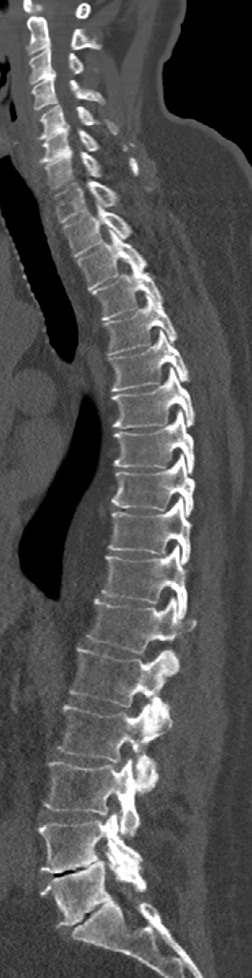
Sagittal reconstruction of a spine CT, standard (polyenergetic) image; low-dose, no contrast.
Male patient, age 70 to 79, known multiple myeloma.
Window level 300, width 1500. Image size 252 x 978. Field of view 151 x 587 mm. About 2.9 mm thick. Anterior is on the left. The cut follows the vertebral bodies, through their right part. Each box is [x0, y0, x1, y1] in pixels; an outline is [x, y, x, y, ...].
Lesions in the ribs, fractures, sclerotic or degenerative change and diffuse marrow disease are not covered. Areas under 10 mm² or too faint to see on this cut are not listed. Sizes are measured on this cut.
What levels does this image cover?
The image shows C1 to L5.
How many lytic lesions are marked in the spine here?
Two focal lytic lesions.
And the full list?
- 7 by 6 mm focal lytic lesion, at [61, 205, 72, 214].
- 18 by 11 mm focal lytic lesion, outline [87, 773, 89, 774, 87, 779, 87, 782, 89, 784, 89, 791, 86, 794, 86, 796, 82, 796, 75, 799, 76, 794, 71, 790, 71, 781, 75, 778, 83, 778].